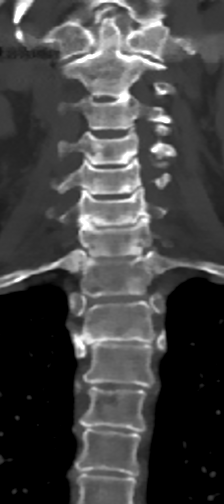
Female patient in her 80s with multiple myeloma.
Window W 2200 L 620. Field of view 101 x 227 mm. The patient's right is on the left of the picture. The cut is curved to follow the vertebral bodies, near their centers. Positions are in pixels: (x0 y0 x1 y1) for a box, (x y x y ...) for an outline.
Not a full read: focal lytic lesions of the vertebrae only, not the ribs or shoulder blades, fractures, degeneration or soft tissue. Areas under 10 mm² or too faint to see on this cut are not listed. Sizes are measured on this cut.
Coronal reconstruction of a spine CT, virtual monoenergetic reconstruction at 40 keV; non-contrast, dual-layer spectral CT.
The image shows C1 to T6.
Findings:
Lytic lesion, 12 x 8 mm, seen as 2 separate areas, of which the first was measured, (95 397 115 419) and (103 383 115 388).
In all, one lytic lesion on this image.